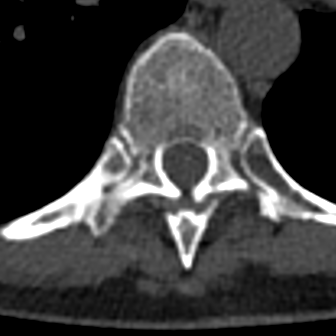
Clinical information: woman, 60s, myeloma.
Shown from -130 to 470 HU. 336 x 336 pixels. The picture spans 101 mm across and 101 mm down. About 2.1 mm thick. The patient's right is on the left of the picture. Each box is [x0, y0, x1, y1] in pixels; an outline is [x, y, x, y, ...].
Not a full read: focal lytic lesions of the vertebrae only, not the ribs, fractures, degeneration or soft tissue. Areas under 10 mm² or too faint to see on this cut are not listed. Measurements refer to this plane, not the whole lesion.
Axial CT of the spine, zoomed in, 80 keV virtual monoenergetic image; low-dose technique without contrast.
Thoracic spine.
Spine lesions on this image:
Focal osteolytic lesion, 10 mm, outline [181, 124, 191, 124, 199, 128, 200, 138, 170, 138, 169, 132].
Total: one focal osteolytic lesion.